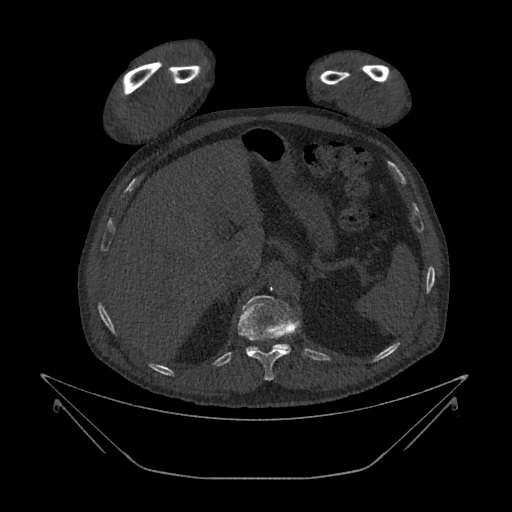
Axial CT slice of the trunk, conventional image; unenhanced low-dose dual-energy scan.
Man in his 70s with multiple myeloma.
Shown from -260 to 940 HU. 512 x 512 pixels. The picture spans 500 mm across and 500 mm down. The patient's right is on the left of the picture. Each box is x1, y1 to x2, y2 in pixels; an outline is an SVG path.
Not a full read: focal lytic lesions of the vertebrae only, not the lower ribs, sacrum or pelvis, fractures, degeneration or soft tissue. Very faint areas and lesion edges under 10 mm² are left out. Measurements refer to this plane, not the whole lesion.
Thoracic and lumbar spine.
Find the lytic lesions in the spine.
No focal lytic lesion is marked on this image.